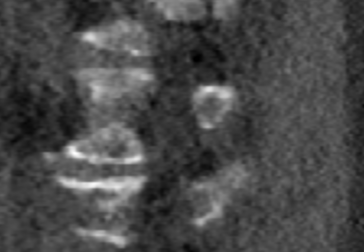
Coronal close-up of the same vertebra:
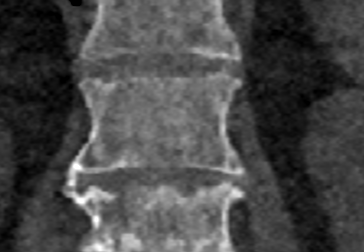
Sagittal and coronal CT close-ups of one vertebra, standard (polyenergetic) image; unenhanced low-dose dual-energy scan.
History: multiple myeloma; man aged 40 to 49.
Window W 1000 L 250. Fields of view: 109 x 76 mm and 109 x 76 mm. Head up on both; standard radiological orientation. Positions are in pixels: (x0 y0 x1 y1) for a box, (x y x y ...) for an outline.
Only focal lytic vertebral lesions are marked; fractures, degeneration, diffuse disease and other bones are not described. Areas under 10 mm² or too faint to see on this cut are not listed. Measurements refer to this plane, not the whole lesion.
Thoracic and lumbar spine.
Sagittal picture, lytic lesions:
| Label | Size on this cut | Position |
|---|---|---|
| focal lytic lesion | 6 by 4 mm | (109 140 125 157) |
| focal lytic lesion | 4 by 3 mm | (88 191 102 201) |
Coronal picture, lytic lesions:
| Finding | Size | Location |
|---|---|---|
| focal lytic lesion | 6 by 5 mm | (190 28 205 43) |
| focal lytic lesion | 6 by 4 mm | (84 149 97 167) |
| focal lytic lesion | 12 by 7 mm | outline (103 132 116 132 124 137 136 138 141 144 126 145 120 153 112 155 102 142) |
| focal lytic lesion | 9 by 8 mm | outline (120 197 126 200 130 213 127 223 111 223 103 219 102 205) |
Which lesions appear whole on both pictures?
Sagittal (109 140 125 157) matches coronal (84 149 97 167); AP 5 mm, transverse 4 mm, craniocaudal 6 mm.
Sagittal (88 191 102 201) matches coronal (102 197 130 224); AP 4 mm, transverse 8 mm, craniocaudal 8 mm.